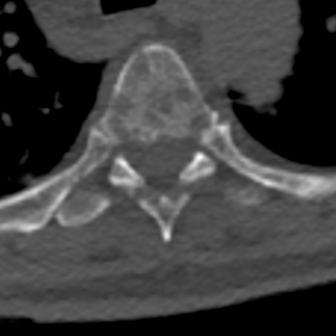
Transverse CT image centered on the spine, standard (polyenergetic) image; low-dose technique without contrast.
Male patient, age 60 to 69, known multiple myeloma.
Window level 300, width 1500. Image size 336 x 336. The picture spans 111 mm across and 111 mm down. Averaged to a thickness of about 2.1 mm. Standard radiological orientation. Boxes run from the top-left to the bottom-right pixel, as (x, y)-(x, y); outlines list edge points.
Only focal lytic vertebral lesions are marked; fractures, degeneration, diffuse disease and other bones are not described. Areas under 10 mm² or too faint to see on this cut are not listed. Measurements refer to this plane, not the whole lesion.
The slice lies in the thoracic spine.
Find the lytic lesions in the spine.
Lytic lesion, 0.7 x 0.6 cm, seen as 2 separate areas, of which the first was measured, (114, 94)-(133, 113) and (111, 117)-(128, 137).
Lytic lesion, 0.8 x 0.6 cm, seen as 2 separate areas, of which the first was measured, (174, 78)-(193, 101) and (132, 55)-(149, 74).
Lytic lesion, 1.0 x 0.7 cm, at (147, 87)-(170, 113).
Lytic lesion, 0.7 x 0.6 cm, at (188, 114)-(208, 131).